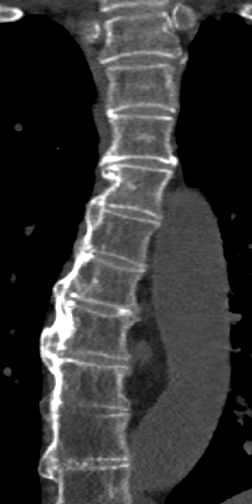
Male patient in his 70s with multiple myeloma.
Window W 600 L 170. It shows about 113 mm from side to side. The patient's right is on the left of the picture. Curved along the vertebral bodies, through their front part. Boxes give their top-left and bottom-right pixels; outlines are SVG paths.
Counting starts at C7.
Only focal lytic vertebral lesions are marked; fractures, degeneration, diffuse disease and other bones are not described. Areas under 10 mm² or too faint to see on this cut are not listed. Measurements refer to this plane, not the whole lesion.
Coronal CT reformat of the spine, virtual monoenergetic reconstruction at 80 keV; unenhanced low-dose dual-energy scan.
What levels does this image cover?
The image shows C7 to T10.
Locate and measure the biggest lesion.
24 by 19 mm osteolytic lesion, in 2 parts (size of the first), outline M73 415L93 416L95 418L93 424L101 428L99 435L101 449L96 456L88 453L79 458L72 450L64 447L65 443L59 437L61 427L59 420L63 416Z and x1=63 y1=471 x2=103 y2=503.
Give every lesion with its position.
- 7 by 5 mm osteolytic lesion, at x1=113 y1=22 x2=124 y2=34.
- 6 by 4 mm osteolytic lesion, at x1=163 y1=39 x2=176 y2=47.
- 8 by 3 mm osteolytic lesion, at x1=118 y1=73 x2=125 y2=90.
- 13 by 7 mm osteolytic lesion, at x1=137 y1=172 x2=162 y2=190.
- 9 by 6 mm osteolytic lesion, at x1=79 y1=263 x2=92 y2=282.
- 8 by 6 mm osteolytic lesion, in 2 parts (size of the first), x1=96 y1=320 x2=110 y2=336 and x1=80 y1=314 x2=91 y2=328.
- 20 by 12 mm osteolytic lesion, outline M84 372L91 373L90 380L94 386L98 376L101 374L114 376L112 379L114 383L111 386H108L103 392H100L93 387L92 390L94 391V394L89 400L75 397L74 396L80 389V376Z.
- 24 by 19 mm osteolytic lesion, in 2 parts (size of the first), outline M73 415L93 416L95 418L93 424L101 428L99 435L101 449L96 456L88 453L79 458L72 450L64 447L65 443L59 437L61 427L59 420L63 416Z and x1=63 y1=471 x2=103 y2=503.
- 7 by 4 mm osteolytic lesion, at x1=113 y1=471 x2=122 y2=485.